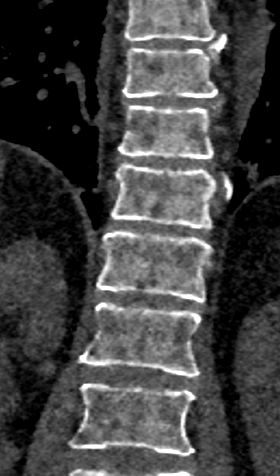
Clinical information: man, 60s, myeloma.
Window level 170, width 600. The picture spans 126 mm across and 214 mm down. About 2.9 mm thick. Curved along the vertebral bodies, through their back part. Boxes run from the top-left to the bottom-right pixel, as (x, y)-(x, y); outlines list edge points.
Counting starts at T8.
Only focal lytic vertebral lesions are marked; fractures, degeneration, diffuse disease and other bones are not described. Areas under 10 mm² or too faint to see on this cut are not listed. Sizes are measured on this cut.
Spine CT, coronal reformat, conventional image; non-contrast, dual-layer spectral CT.
Levels shown: T8 to L3.
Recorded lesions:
- Focal osteolytic lesion, partly visible, at (188, 0)-(200, 9).
- Focal osteolytic lesion, 9 mm, at (146, 59)-(163, 77).
- Focal osteolytic lesion, 17 mm, outline (140, 110) (143, 111) (143, 116) (137, 121) (139, 124) (146, 125) (154, 119) (158, 120) (152, 127) (151, 134) (154, 141) (149, 146) (143, 145) (141, 139) (144, 134) (142, 132) (132, 132) (125, 129) (127, 122) (131, 119) (131, 114).
- Focal osteolytic lesion, 13 mm, at (188, 127)-(206, 154).
- Focal osteolytic lesion, 7 mm, at (150, 204)-(161, 217).
- Focal osteolytic lesion, 7 mm, at (103, 322)-(115, 333).
- Focal osteolytic lesion, 8 mm, at (171, 351)-(187, 362).
- Focal osteolytic lesion, 12 mm, outline (179, 319) (186, 319) (188, 322) (193, 323) (189, 328) (189, 336) (182, 343) (173, 341) (176, 331) (175, 328) (179, 325).
- Focal osteolytic lesion, 8 mm, at (76, 430)-(88, 443).
- Focal osteolytic lesion, 13 mm, outline (100, 396) (109, 404) (107, 410) (110, 411) (104, 415) (109, 418) (103, 419) (102, 424) (93, 423) (92, 421) (94, 418) (90, 415) (89, 411) (92, 401) (97, 400).